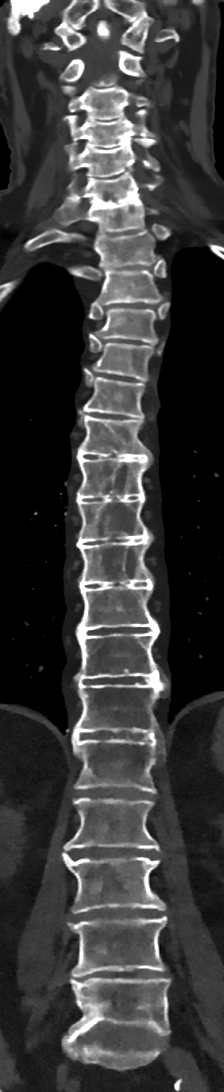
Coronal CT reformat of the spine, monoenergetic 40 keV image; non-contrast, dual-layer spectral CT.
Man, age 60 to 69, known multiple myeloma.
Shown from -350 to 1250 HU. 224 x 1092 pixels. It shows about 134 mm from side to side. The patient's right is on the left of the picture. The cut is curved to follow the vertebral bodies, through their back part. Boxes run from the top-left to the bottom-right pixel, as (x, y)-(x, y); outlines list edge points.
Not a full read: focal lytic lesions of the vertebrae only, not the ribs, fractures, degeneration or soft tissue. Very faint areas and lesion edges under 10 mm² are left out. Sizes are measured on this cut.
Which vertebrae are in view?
Levels shown: C1 to L5.
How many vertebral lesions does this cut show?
Seven focal lytic lesions.
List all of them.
Focal lytic lesion, 7 by 5 mm, at (103, 192)-(113, 200).
Focal lytic lesion, 10 by 5 mm, at (133, 354)-(140, 370).
Focal lytic lesion, 23 by 18 mm, seen as 4 separate areas, of which the first was measured, (103, 503)-(134, 533), (102, 465)-(127, 493), (102, 462)-(110, 475) and (97, 520)-(103, 534).
Focal lytic lesion, 21 by 14 mm, seen as 2 separate areas, of which the first was measured, (101, 546)-(124, 578) and (125, 549)-(134, 577).
Focal lytic lesion, 38 by 23 mm, outline (107, 637) (136, 639) (144, 649) (144, 655) (147, 658) (142, 664) (142, 670) (131, 672) (121, 663) (117, 673) (115, 668) (111, 667) (109, 672) (98, 671) (93, 675) (88, 675) (87, 669) (93, 665) (93, 660) (90, 657) (100, 647) (93, 645) (96, 640).
Focal lytic lesion, 44 by 24 mm, outline (102, 688) (137, 688) (142, 691) (148, 689) (149, 693) (145, 698) (143, 694) (140, 698) (149, 717) (149, 726) (147, 728) (123, 726) (122, 718) (116, 718) (113, 713) (119, 711) (120, 707) (111, 701) (103, 703) (100, 716) (94, 696) (96, 692) (86, 690) (98, 689) (99, 691).
Focal lytic lesion, 38 by 23 mm, outline (98, 743) (101, 747) (103, 743) (111, 743) (113, 749) (115, 745) (123, 744) (146, 745) (150, 757) (148, 760) (146, 757) (142, 775) (137, 776) (137, 782) (133, 782) (130, 778) (121, 779) (119, 776) (117, 779) (107, 776) (101, 778) (94, 774) (93, 768) (88, 766) (88, 758) (91, 754) (88, 746).